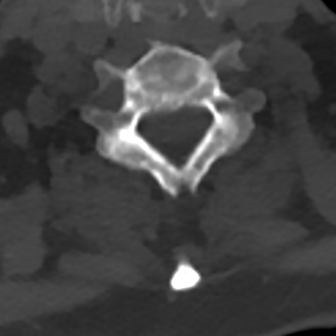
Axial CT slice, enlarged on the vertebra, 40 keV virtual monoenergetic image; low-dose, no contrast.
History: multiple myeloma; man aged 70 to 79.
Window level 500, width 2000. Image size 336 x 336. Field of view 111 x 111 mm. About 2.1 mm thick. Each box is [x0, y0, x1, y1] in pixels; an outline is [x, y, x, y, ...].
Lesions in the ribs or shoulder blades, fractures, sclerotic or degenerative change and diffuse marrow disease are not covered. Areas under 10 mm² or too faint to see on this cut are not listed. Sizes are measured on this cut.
Region: cervical and thoracic spine.
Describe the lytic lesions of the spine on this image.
No lytic lesion is recorded on this cut.